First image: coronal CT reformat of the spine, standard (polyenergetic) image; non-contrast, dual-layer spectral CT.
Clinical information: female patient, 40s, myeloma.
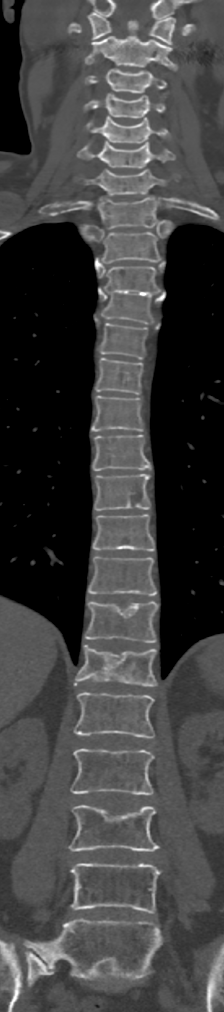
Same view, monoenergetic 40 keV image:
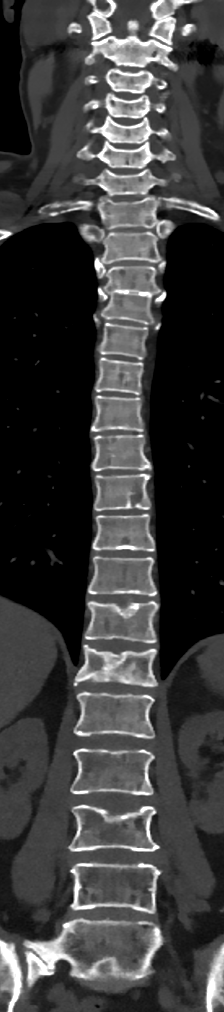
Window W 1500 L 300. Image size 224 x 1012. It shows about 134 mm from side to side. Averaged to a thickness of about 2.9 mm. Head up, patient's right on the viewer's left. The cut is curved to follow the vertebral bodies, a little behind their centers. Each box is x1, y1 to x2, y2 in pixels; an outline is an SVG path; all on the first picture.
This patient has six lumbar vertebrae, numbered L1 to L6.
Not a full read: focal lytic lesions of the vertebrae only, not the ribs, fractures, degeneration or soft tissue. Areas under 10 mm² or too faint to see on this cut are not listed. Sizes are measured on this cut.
Levels shown: C1 to L6.
Vertebrae:
C1: x1=67 y1=13 x2=195 y2=44
C2: x1=85 y1=21 x2=177 y2=69
C3: x1=85 y1=69 x2=166 y2=93
C4: x1=83 y1=93 x2=164 y2=117
C5: x1=86 y1=116 x2=168 y2=143
C6: x1=77 y1=141 x2=175 y2=168
C7: x1=74 y1=170 x2=178 y2=195
T1: x1=98 y1=196 x2=157 y2=229
T2: x1=102 y1=231 x2=159 y2=263
T3: x1=106 y1=267 x2=159 y2=296
T4: x1=102 y1=292 x2=152 y2=323
T5: x1=99 y1=324 x2=147 y2=358
T6: x1=95 y1=358 x2=143 y2=394
T7: x1=91 y1=396 x2=143 y2=431
T8: x1=92 y1=434 x2=149 y2=470
T9: x1=93 y1=474 x2=149 y2=510
T10: x1=92 y1=514 x2=154 y2=550
T11: x1=88 y1=556 x2=156 y2=595
T12: x1=85 y1=601 x2=158 y2=641
L1: x1=75 y1=645 x2=156 y2=686
L2: x1=74 y1=693 x2=154 y2=737
L3: x1=70 y1=749 x2=153 y2=794
L4: x1=69 y1=806 x2=158 y2=851
L5: x1=71 y1=863 x2=159 y2=913
L6: x1=24 y1=919 x2=162 y2=978
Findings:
- Focal osteolytic lesion, 0.7 x 0.3 cm, at x1=150 y1=247 x2=155 y2=257.
- Focal osteolytic lesion, 1.7 x 0.8 cm, at x1=131 y1=481 x2=143 y2=507.
- Focal osteolytic lesion, 0.5 x 0.4 cm, at x1=121 y1=537 x2=129 y2=543.
- Focal osteolytic lesion, 0.7 x 0.3 cm, at x1=122 y1=568 x2=126 y2=578.
- Focal osteolytic lesion, 0.8 x 0.6 cm, at x1=134 y1=819 x2=144 y2=829.